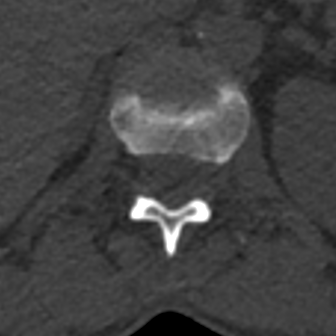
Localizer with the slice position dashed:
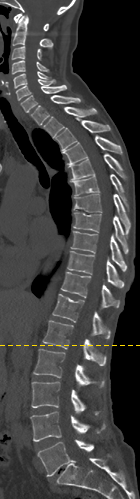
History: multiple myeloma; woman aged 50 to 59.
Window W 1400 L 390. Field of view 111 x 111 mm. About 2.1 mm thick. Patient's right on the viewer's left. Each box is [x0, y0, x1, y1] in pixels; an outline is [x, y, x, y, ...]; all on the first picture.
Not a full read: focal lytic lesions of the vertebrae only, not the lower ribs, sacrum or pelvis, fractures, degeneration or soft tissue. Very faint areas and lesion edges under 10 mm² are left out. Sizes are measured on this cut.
Top picture: spine CT, axial close-up, standard (polyenergetic) image; low-dose technique without contrast.
The slice passes through L1.
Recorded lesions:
No focal lytic lesion is marked on this image.